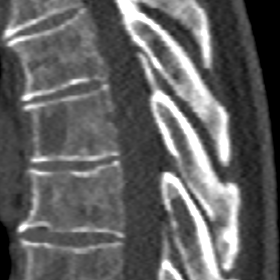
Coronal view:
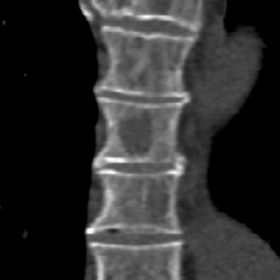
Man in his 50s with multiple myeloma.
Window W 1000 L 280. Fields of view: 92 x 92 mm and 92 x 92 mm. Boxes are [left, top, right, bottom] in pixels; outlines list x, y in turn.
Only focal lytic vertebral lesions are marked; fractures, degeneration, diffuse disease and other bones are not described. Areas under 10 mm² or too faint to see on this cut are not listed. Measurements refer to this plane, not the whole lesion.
Two enlarged CT reformats of a vertebra, sagittal then coronal, standard (polyenergetic) image; non-contrast, dual-layer spectral CT.
Thoracic spine.
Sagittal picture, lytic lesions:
Partly shown lytic lesion, at [18, 0, 35, 22].
8 x 4 mm lytic lesion, at [28, 58, 50, 71].
17 x 7 mm lytic lesion, at [42, 104, 63, 153]; mean about 60 HU.
16 x 6 mm lytic lesion, at [173, 199, 195, 245]; mean about 60 HU.
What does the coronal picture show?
- Partly shown lytic lesion, in 2 parts, [148, 0, 172, 14] and [112, 0, 128, 8].
- 15 x 10 mm lytic lesion, at [120, 112, 150, 154]; mean about 60 HU.
- 13 x 7 mm lytic lesion, at [148, 184, 168, 222]; mean about 80 HU.
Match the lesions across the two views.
Sagittal [42, 104, 63, 153] matches coronal [120, 112, 150, 154]; AP 7 mm, transverse 10 mm, craniocaudal 16 mm.